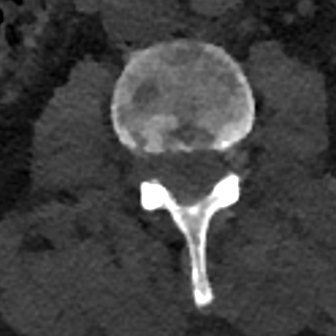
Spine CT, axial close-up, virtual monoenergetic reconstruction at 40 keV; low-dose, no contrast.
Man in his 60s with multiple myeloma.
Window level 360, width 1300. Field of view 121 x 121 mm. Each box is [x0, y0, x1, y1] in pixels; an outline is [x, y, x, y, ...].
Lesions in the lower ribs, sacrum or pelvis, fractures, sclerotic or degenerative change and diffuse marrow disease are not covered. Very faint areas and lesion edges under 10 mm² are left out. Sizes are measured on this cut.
Lumbar spine.
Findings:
Focal lytic lesion, 10 x 7 mm, seen as 2 separate areas, of which the first was measured, [133, 83, 159, 105] and [130, 131, 145, 146]. 17 x 8 mm focal lytic lesion, at [168, 121, 213, 143].
Summary: two focal lytic lesions. The largest measures 17 x 8 mm.